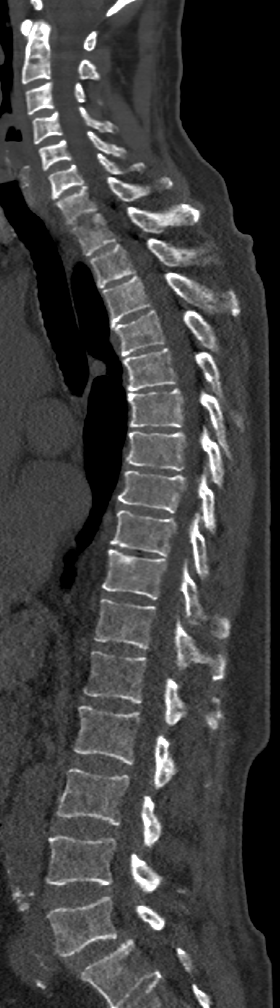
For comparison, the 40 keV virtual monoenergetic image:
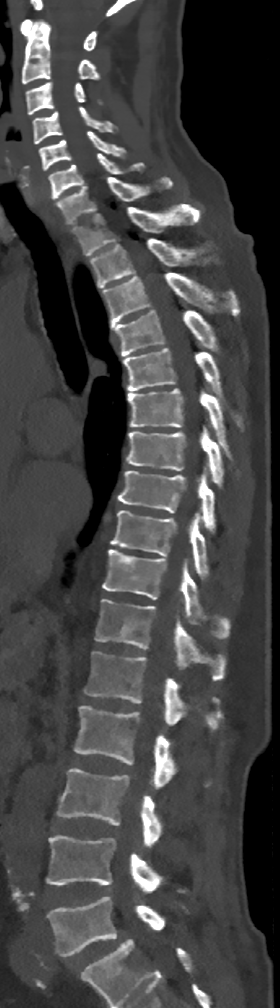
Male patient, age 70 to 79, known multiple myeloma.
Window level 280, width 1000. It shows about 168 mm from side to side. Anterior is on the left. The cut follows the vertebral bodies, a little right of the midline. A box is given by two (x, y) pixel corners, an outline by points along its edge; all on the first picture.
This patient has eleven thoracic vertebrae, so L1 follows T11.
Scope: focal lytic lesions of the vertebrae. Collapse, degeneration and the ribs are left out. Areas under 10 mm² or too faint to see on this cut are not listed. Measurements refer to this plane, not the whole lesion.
First image: spine CT, sagittal reformat, conventional reconstruction; unenhanced low-dose dual-energy scan.
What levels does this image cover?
The image shows C1 to L5.
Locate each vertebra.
C1: (21, 20)-(96, 51)
C2: (22, 22)-(99, 83)
C3: (26, 82)-(85, 114)
C4: (32, 107)-(117, 142)
C5: (39, 132)-(125, 169)
C6: (48, 154)-(145, 199)
C7: (57, 178)-(171, 223)
T1: (73, 204)-(199, 254)
T2: (91, 239)-(193, 287)
T3: (102, 273)-(238, 325)
T4: (115, 311)-(217, 355)
T5: (123, 349)-(239, 424)
T6: (128, 389)-(230, 454)
T7: (127, 428)-(223, 483)
T8: (118, 472)-(213, 530)
T9: (110, 511)-(209, 578)
T10: (102, 550)-(228, 635)
T11: (95, 600)-(224, 678)
L1: (84, 652)-(220, 727)
L2: (74, 706)-(174, 787)
L3: (57, 769)-(161, 846)
L4: (45, 836)-(160, 892)
L5: (47, 897)-(164, 956)
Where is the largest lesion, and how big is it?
- Osteolytic lesion, 4 x 3 mm, at (31, 59)-(37, 63).